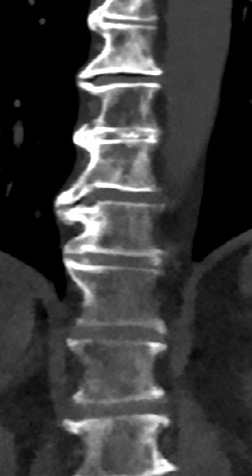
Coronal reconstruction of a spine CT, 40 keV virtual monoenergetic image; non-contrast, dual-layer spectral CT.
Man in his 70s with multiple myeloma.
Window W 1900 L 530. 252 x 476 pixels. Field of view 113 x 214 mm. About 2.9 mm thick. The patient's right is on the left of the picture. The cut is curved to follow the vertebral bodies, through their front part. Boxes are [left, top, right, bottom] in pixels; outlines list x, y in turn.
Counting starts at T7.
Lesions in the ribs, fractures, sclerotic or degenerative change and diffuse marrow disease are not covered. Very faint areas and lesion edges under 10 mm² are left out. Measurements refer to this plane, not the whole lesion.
Levels shown: T7 to L2.
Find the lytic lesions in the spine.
| Label | Size on this cut | Position |
|---|---|---|
| focal osteolytic lesion | 0.9 x 0.5 cm | [112, 33, 128, 45] |
| focal osteolytic lesion | 2.1 x 1.6 cm | outline [127, 89, 139, 91, 140, 100, 137, 108, 142, 119, 128, 125, 123, 119, 121, 119, 120, 123, 116, 126, 107, 125, 106, 112, 108, 108, 117, 101, 117, 95] |
| focal osteolytic lesion | 1.1 x 0.8 cm | [84, 343, 105, 361] |
| focal osteolytic lesion | 0.5 x 0.4 cm | [104, 461, 114, 470] |